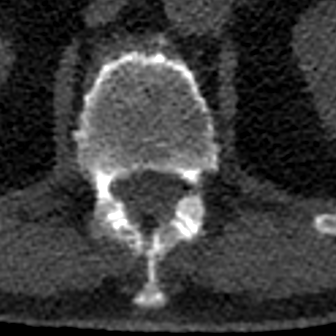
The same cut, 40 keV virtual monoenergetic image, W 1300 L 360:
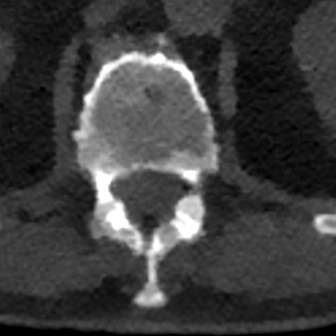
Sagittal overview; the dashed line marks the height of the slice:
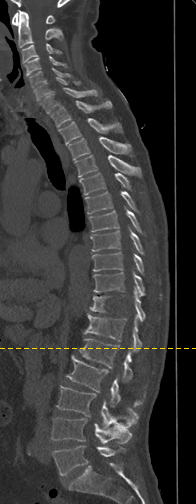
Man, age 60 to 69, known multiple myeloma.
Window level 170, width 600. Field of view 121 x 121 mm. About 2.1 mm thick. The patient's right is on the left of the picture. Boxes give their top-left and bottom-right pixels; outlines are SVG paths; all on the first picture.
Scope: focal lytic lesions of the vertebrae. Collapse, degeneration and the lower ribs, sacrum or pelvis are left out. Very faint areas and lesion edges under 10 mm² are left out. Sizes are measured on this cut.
First image: axial CT slice, enlarged on the vertebra, virtual monoenergetic reconstruction at 80 keV; low-dose technique without contrast.
The slice cuts parts of T12 and L1.
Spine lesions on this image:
9 mm focal osteolytic lesion, at x1=144 y1=85 x2=164 y2=105.
In all, one focal osteolytic lesion on this image.